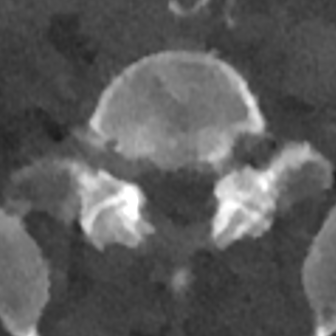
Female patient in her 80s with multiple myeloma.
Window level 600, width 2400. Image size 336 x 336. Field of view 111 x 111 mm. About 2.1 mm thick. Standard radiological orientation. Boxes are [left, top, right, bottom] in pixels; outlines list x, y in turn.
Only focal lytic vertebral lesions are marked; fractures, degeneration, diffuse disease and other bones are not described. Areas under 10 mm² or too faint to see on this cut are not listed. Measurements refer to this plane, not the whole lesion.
Axial CT slice, enlarged on the vertebra, monoenergetic 40 keV image; low-dose, no contrast.
Region: lumbar spine.
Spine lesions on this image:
No focal lytic lesion is marked on this image.